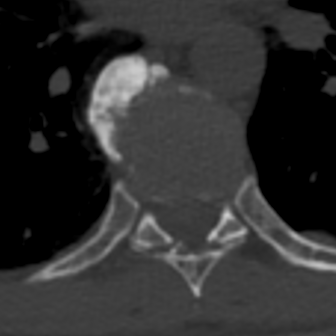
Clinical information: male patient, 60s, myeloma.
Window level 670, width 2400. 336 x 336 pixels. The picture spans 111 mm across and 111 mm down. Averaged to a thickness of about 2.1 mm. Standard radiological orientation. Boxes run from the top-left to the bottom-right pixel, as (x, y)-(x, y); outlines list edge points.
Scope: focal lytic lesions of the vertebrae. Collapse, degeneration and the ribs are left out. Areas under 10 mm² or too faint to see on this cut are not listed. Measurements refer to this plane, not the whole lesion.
Axial CT of the spine, zoomed in, conventional image; non-contrast, dual-layer spectral CT.
Region: thoracic spine.
Lesions:
No lytic lesion was outlined on this cut.